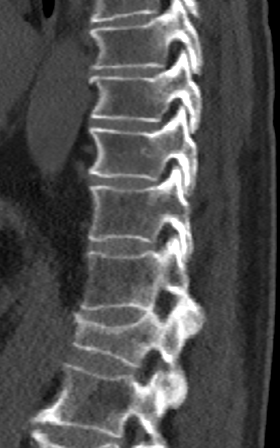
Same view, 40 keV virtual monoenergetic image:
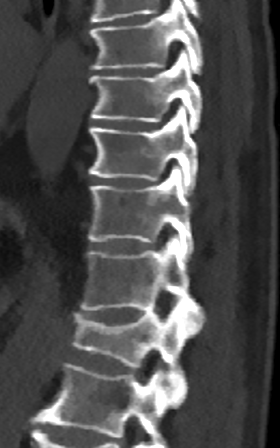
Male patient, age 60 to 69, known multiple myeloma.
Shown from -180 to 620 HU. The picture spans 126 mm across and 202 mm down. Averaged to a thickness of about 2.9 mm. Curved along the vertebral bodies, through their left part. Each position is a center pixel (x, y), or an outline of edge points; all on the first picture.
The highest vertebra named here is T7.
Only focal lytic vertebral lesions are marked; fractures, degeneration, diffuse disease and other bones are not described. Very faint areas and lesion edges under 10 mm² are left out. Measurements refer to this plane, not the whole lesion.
First image: sagittal CT reformat of the spine, monoenergetic 80 keV image; low-dose technique without contrast.
Vertebrae in view: T7 to L3.
Findings:
5 x 3 mm lytic lesion, at center (172, 276).
14 x 11 mm lytic lesion, at center (113, 399).